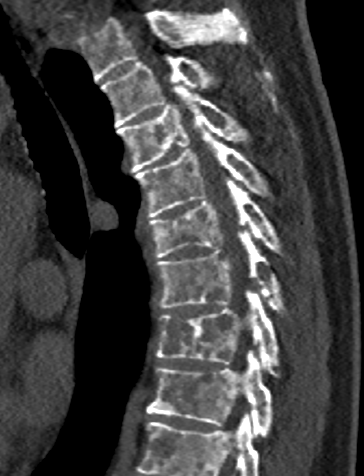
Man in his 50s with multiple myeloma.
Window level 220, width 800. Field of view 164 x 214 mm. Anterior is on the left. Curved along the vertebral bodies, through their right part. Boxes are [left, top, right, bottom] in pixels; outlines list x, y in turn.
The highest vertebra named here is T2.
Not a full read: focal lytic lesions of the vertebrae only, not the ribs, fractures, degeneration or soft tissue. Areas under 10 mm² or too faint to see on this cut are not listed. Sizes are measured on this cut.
Spine CT, sagittal reformat, standard (polyenergetic) image; low-dose technique without contrast.
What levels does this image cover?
Levels shown: T2 to T10.
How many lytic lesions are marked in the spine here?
15 focal lytic lesions.
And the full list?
- Partly shown focal lytic lesion, in 2 parts, outline [19, 0, 115, 1, 113, 13, 92, 36, 85, 33, 85, 24, 74, 25, 78, 33, 74, 43, 80, 47, 83, 54, 80, 55, 50, 42, 51, 39, 35, 28, 15, 5] and [99, 47, 115, 68].
- 5 mm focal lytic lesion, at [132, 93, 138, 102].
- 5 mm focal lytic lesion, at [138, 70, 146, 78].
- 9 mm focal lytic lesion, in 3 parts (size of the first), [154, 125, 165, 144], [140, 149, 148, 161] and [136, 130, 146, 139].
- 5 mm focal lytic lesion, at [160, 169, 170, 179].
- 12 mm focal lytic lesion, at [173, 234, 199, 245].
- 6 mm focal lytic lesion, at [197, 210, 206, 220].
- 14 mm focal lytic lesion, at [174, 277, 194, 301].
- 7 mm focal lytic lesion, at [194, 286, 202, 299].
- 9 mm focal lytic lesion, at [206, 288, 224, 302].
- 8 mm focal lytic lesion, at [257, 263, 269, 279].
- 19 mm focal lytic lesion, in 2 parts (size of the first), [164, 318, 200, 354] and [201, 319, 215, 341].
- 8 mm focal lytic lesion, at [216, 314, 230, 330].
- 25 mm focal lytic lesion, outline [172, 375, 180, 375, 182, 382, 185, 380, 198, 379, 200, 377, 213, 378, 212, 381, 200, 382, 195, 389, 192, 396, 198, 401, 197, 413, 190, 410, 192, 405, 185, 402, 182, 398, 182, 392, 179, 389, 172, 392, 171, 395, 180, 405, 186, 407, 186, 412, 178, 411, 171, 402, 162, 399, 162, 391, 176, 381, 169, 377].
- 17 mm focal lytic lesion, at [151, 433, 175, 463].